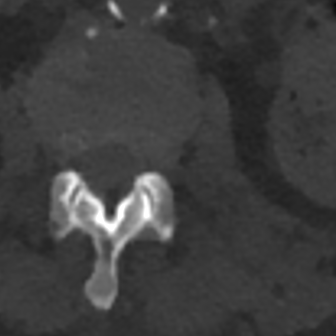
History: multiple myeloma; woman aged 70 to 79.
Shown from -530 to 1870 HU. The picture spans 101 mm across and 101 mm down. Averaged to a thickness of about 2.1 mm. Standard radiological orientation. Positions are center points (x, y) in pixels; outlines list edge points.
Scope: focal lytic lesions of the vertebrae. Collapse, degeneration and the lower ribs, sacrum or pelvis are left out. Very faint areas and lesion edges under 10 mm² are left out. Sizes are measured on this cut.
Spine CT, axial close-up, 40 keV virtual monoenergetic image; low-dose technique without contrast.
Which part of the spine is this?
Lumbar spine.
The slice cuts parts of L1 and L2.
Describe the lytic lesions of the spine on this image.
No focal lytic lesion is marked on this image.